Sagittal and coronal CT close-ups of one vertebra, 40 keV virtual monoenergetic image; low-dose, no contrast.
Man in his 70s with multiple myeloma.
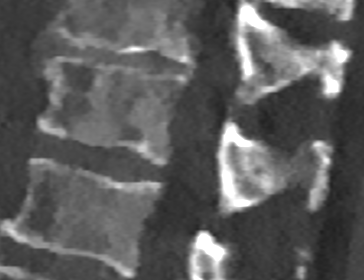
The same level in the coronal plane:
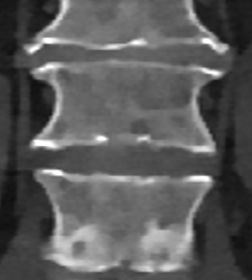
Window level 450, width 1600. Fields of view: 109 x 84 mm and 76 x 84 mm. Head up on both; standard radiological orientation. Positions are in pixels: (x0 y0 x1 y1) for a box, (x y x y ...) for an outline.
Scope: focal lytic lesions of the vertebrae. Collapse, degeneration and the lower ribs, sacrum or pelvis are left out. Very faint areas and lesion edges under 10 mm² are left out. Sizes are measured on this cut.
The pictures show the thoracic and lumbar spine.
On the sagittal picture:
- 11 by 7 mm osteolytic lesion, in 2 parts (size of the first), (63 63 91 91) and (76 99 89 111).
- 6 by 4 mm osteolytic lesion, at (122 126 139 139).
- 17 by 8 mm osteolytic lesion, at (27 179 55 235).
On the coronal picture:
6 by 4 mm osteolytic lesion, at (131 120 149 133).
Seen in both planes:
Sagittal (122 126 139 139) matches coronal (131 120 149 133); AP 5 mm, transverse 6 mm, craniocaudal 4 mm.